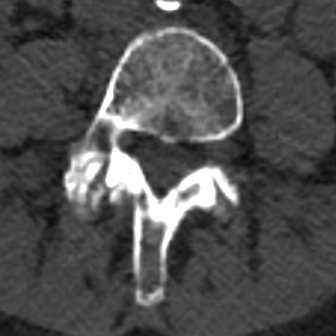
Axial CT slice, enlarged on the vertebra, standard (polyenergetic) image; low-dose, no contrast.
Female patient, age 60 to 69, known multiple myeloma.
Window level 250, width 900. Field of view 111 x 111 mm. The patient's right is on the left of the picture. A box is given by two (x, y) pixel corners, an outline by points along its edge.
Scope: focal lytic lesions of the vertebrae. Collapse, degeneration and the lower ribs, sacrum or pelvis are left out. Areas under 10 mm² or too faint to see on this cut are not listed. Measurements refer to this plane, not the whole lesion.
Region: lumbar spine.
Vertebra: (63, 27)-(242, 304).
Findings:
- 9 by 7 mm focal osteolytic lesion, outline (227, 98) (236, 102) (236, 114) (229, 124) (224, 124) (216, 107).